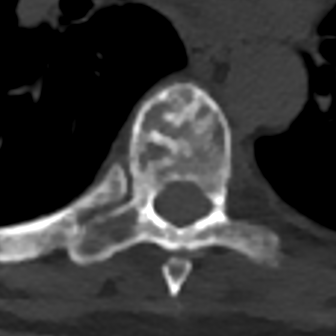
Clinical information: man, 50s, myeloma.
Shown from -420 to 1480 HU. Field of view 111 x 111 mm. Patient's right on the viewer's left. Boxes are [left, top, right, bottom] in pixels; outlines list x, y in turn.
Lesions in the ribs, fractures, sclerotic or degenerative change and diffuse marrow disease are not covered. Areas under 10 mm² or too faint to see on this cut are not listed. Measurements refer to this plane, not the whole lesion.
Spine CT, axial close-up, 40 keV virtual monoenergetic image; low-dose, no contrast.
Region: thoracic spine.
Recorded lesions:
11 x 6 mm osteolytic lesion, outline [148, 143, 162, 145, 167, 152, 157, 159, 149, 159, 146, 165, 140, 168, 139, 155, 147, 150]. Osteolytic lesion, 16 x 11 mm, outline [155, 104, 169, 104, 170, 108, 166, 109, 160, 118, 175, 128, 187, 122, 188, 134, 172, 138, 160, 132, 158, 127, 143, 129, 145, 114]. 5 x 3 mm osteolytic lesion, at [195, 148, 206, 162]. 5 x 3 mm osteolytic lesion, at [198, 107, 209, 117]. 8 x 4 mm osteolytic lesion, at [213, 125, 224, 150].
Total: five osteolytic lesions. The largest measures 16 x 11 mm.